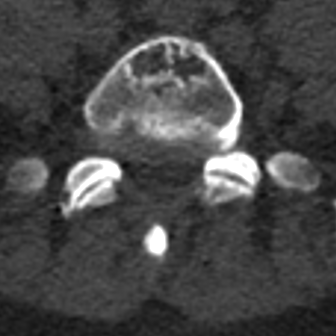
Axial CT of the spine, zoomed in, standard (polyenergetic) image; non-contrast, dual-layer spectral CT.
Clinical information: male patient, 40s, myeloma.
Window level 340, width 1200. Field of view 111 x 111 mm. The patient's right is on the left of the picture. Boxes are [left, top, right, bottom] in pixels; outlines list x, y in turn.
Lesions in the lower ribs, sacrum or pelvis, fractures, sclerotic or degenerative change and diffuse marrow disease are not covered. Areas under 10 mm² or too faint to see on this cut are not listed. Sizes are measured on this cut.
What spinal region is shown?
Region: lumbar spine.
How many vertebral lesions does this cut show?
One lytic lesion.
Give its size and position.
- 12 x 8 mm lytic lesion, in 2 parts (size of the first), [133, 50, 167, 74] and [172, 58, 203, 80].